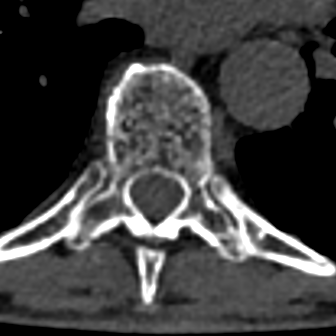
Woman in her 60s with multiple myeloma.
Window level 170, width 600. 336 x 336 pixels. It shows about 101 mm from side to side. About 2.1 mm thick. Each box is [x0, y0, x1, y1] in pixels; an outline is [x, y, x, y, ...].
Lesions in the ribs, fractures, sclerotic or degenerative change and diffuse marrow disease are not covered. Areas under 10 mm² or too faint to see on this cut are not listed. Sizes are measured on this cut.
Transverse CT image centered on the spine, standard (polyenergetic) image; non-contrast, dual-layer spectral CT.
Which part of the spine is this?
Thoracic spine.
Levels in the slice: T8 and T9.
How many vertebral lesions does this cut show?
Two focal osteolytic lesions.
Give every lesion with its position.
- Focal osteolytic lesion, 12 x 5 mm, seen as 2 separate areas, of which the first was measured, outline [137, 129, 143, 129, 144, 133, 135, 137, 137, 144, 134, 150, 127, 151, 125, 156, 119, 159, 114, 146, 120, 140, 128, 141] and [133, 84, 151, 104].
- Focal osteolytic lesion, 12 x 6 mm, outline [169, 123, 173, 123, 177, 129, 189, 123, 190, 127, 184, 133, 184, 137, 189, 138, 192, 133, 196, 133, 200, 137, 200, 149, 193, 154, 182, 147, 181, 137, 167, 128]; about 10 HU inside.